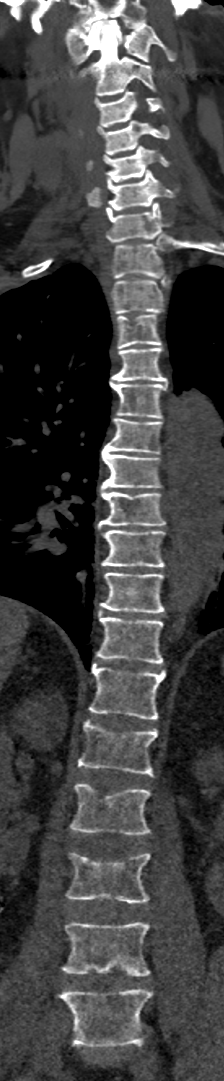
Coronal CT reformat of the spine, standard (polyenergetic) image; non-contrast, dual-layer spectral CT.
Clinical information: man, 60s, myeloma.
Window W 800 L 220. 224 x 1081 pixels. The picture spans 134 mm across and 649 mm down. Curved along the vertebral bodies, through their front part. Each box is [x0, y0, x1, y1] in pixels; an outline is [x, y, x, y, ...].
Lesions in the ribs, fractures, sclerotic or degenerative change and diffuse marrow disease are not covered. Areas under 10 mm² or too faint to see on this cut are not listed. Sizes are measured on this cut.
Vertebrae in view: C1 to L5.
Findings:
| Finding | Size | Location |
|---|---|---|
| osteolytic lesion | 5 by 3 mm | [132, 126, 139, 130] |
| osteolytic lesion | 11 by 5 mm | [141, 215, 151, 231] |
| osteolytic lesion | 7 by 6 mm | [117, 260, 126, 269] |
| osteolytic lesion | 6 by 3 mm | [152, 265, 160, 270] |
| osteolytic lesion | 7 by 4 mm | in 2 parts (size of the first), [117, 287, 123, 298] and [124, 304, 129, 309] |
| osteolytic lesion | 8 by 4 mm | [150, 287, 157, 298] |
| osteolytic lesion | 6 by 5 mm | [128, 317, 136, 325] |
| osteolytic lesion | 14 by 9 mm | [129, 325, 150, 340] |
| osteolytic lesion | 13 by 6 mm | [127, 389, 136, 410] |
| osteolytic lesion | 10 by 6 mm | [148, 435, 157, 450] |
| osteolytic lesion | 4 by 3 mm | [153, 461, 158, 466] |
| osteolytic lesion | 14 by 12 mm | [118, 497, 141, 517] |
| osteolytic lesion | 5 by 3 mm | [129, 554, 136, 559] |
| osteolytic lesion | 6 by 4 mm | [137, 536, 146, 542] |
| osteolytic lesion | 9 by 5 mm | [143, 555, 157, 562] |
| osteolytic lesion | 11 by 6 mm | [142, 595, 155, 608] |
| osteolytic lesion | 6 by 5 mm | [147, 579, 154, 586] |
| osteolytic lesion | 6 by 3 mm | [140, 687, 148, 692] |
| osteolytic lesion | 12 by 5 mm | [85, 742, 97, 758] |
| osteolytic lesion | 9 by 6 mm | [125, 863, 137, 873] |
| osteolytic lesion | 19 by 17 mm | outline [137, 926, 141, 927, 142, 931, 139, 932, 140, 935, 138, 939, 139, 945, 137, 948, 137, 956, 134, 956, 129, 953, 130, 949, 126, 942, 117, 941, 113, 938, 123, 937, 123, 930] |
| osteolytic lesion | 12 by 10 mm | [107, 993, 124, 1009] |